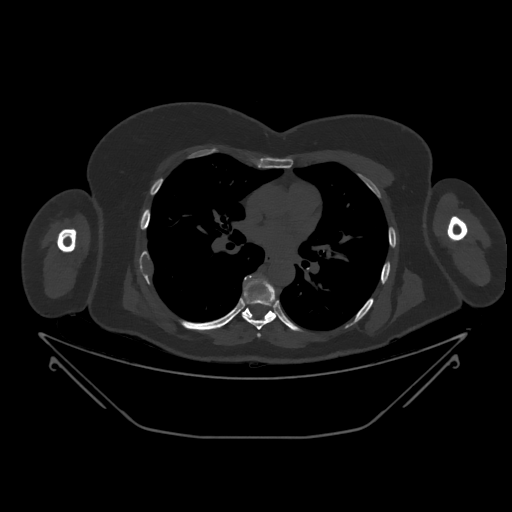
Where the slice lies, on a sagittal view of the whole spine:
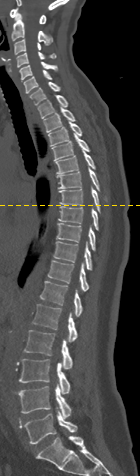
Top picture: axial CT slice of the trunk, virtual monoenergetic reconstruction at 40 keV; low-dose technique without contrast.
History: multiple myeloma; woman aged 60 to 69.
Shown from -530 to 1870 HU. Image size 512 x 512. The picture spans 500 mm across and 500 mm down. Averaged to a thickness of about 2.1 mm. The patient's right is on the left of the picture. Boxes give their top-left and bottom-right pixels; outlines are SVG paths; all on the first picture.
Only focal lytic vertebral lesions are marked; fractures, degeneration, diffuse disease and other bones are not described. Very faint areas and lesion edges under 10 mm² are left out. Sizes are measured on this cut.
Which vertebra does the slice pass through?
Levels in the slice: T7 and T8.
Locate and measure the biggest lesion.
No lytic lesion is recorded on this cut.